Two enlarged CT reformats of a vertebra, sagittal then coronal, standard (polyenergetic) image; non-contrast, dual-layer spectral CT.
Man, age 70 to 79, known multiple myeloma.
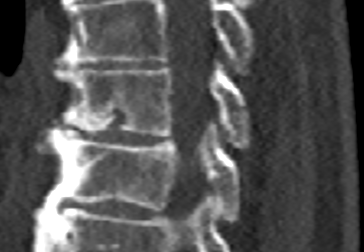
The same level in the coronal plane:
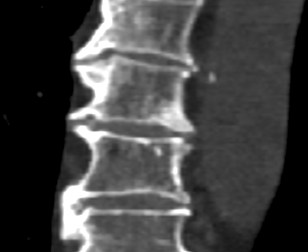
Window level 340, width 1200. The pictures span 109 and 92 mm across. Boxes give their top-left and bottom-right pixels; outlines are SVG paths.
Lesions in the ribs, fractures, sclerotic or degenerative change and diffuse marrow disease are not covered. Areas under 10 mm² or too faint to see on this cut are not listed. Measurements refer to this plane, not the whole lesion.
Thoracic spine.
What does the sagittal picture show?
Focal osteolytic lesion, 9 by 6 mm, at x1=90 y1=78 x2=112 y2=105.
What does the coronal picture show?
Focal osteolytic lesion, 9 by 6 mm, at x1=154 y1=74 x2=173 y2=102.
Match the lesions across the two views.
The lesion at x1=90 y1=78 x2=112 y2=105 (sagittal) is the one at x1=154 y1=74 x2=173 y2=102 (coronal): 7 mm front to back, 6 mm side to side, 8 mm tall.